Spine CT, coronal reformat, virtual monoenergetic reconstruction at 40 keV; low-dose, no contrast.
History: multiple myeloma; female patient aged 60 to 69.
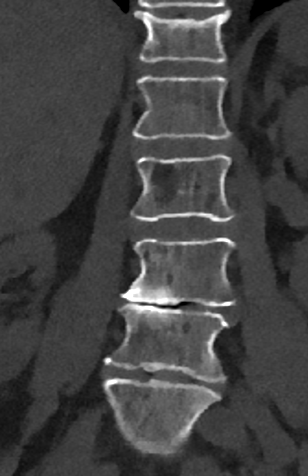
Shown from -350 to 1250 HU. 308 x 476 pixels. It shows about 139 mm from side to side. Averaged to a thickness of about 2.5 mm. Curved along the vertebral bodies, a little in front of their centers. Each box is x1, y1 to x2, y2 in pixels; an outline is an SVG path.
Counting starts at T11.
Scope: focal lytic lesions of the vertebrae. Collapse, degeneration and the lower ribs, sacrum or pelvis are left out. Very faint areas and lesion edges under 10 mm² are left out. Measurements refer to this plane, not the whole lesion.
Levels shown: T11 to L5.
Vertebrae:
T11: x1=138 y1=0 x2=223 y2=7
T12: x1=134 y1=11 x2=229 y2=62
L1: x1=133 y1=76 x2=230 y2=139
L2: x1=131 y1=155 x2=233 y2=220
L3: x1=122 y1=238 x2=234 y2=304
L4: x1=105 y1=305 x2=226 y2=380
L5: x1=105 y1=379 x2=219 y2=449
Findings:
6 x 4 mm focal lytic lesion, at x1=206 y1=107 x2=218 y2=117. 18 x 12 mm focal lytic lesion, at x1=153 y1=164 x2=179 y2=203.
Summary: two focal lytic lesions. Largest: 18 x 12 mm.